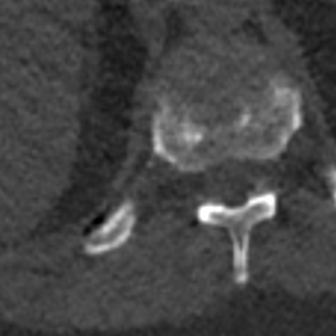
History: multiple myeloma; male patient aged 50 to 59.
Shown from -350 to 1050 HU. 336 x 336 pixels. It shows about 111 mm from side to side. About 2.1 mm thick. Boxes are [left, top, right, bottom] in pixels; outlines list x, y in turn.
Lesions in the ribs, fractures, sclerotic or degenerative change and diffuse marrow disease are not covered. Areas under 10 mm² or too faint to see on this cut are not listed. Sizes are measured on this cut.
Axial CT slice, enlarged on the vertebra, conventional reconstruction; unenhanced low-dose dual-energy scan.
Thoracic spine.
This is T12.
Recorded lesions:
No lytic lesion was outlined on this cut.